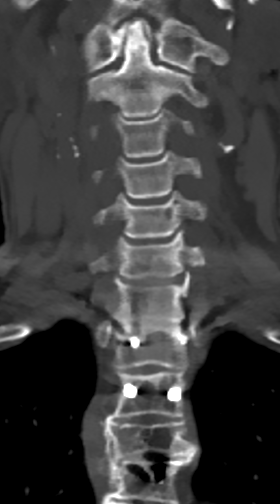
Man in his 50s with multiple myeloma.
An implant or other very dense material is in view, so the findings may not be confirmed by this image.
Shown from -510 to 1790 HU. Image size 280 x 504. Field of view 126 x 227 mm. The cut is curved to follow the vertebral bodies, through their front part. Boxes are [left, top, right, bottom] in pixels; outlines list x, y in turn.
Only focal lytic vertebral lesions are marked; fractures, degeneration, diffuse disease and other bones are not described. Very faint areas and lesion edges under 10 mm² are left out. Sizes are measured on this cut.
Spine CT, coronal reformat, monoenergetic 40 keV image; low-dose, no contrast.
The image shows C1 to T4.
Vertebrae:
C1: [85, 20, 227, 72]; C2: [88, 24, 206, 116]; C3: [115, 111, 193, 157]; C4: [95, 152, 201, 198]; C5: [94, 193, 206, 238]; C6: [90, 232, 205, 278]; C7: [113, 273, 190, 327]; T1: [115, 326, 186, 369]; T2: [110, 372, 182, 417]; T3: [105, 420, 195, 457]; T4: [105, 459, 186, 503]
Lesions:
Osteolytic lesion, 1.1 x 0.5 cm, at [122, 77, 145, 88]. 0.5 x 0.4 cm osteolytic lesion, at [164, 208, 172, 218]. 0.9 x 0.5 cm osteolytic lesion, at [129, 291, 140, 311]. 0.8 x 0.5 cm osteolytic lesion, at [123, 352, 138, 364]. 0.5 x 0.5 cm osteolytic lesion, at [122, 402, 132, 412]. Osteolytic lesion, 1.2 x 0.9 cm, at [145, 428, 171, 447].
Total: six osteolytic lesions.